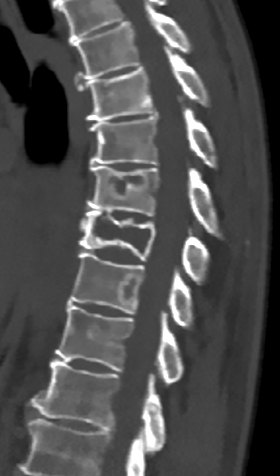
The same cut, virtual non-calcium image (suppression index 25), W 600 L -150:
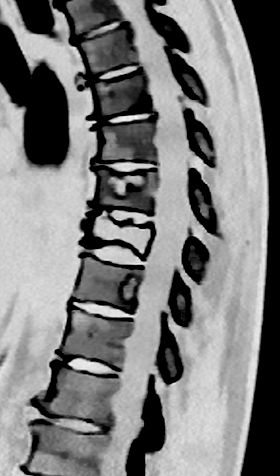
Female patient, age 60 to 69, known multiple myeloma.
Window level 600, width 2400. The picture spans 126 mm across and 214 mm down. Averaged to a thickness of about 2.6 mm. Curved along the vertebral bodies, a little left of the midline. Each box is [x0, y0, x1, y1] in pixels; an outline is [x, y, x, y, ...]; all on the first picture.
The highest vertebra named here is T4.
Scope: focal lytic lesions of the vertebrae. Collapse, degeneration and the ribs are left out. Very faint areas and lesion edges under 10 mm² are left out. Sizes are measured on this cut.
Top picture: spine CT, sagittal reformat, monoenergetic 40 keV image; non-contrast, dual-layer spectral CT.
Vertebrae in view: T4 to L1.
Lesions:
| Label | Size on this cut | Position |
|---|---|---|
| focal osteolytic lesion | 1.6 x 0.8 cm | outline [124, 176, 139, 176, 142, 178, 142, 182, 138, 184, 126, 182, 124, 184, 124, 191, 121, 193, 116, 191, 115, 184, 110, 183, 108, 180, 110, 178, 122, 180] |
| focal osteolytic lesion | 2.6 x 1.1 cm | outline [99, 217, 106, 219, 119, 228, 147, 229, 148, 239, 144, 246, 144, 250, 140, 251, 133, 244, 120, 237, 105, 238, 97, 235, 94, 228] |
| focal osteolytic lesion | 1.0 x 0.5 cm | [123, 279, 135, 299] |